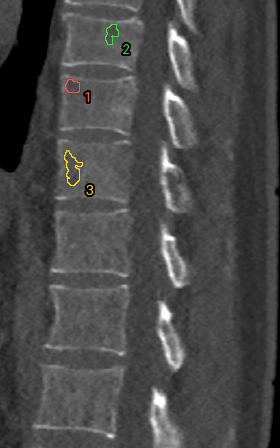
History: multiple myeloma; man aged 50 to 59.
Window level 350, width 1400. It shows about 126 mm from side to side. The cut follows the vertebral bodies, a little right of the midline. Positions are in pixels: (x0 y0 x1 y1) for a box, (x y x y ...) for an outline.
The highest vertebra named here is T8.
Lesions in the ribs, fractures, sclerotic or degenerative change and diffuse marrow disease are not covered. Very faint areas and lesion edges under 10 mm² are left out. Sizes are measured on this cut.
Sagittal reconstruction of a spine CT, conventional reconstruction; low-dose technique without contrast.
The image shows T8 to L2.
Levels:
T8: (65 0 193 29); T9: (62 13 193 89); T10: (58 75 196 147); T11: (56 139 189 211); T12: (51 209 189 286); L1: (45 285 183 370); L2: (34 365 179 447)
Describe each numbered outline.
1. 6 x 5 mm lytic lesion, at (66 80 78 91).
2. 9 x 5 mm lytic lesion, at (106 25 117 43).
3. 15 x 7 mm lytic lesion, at (65 151 81 184); mean about 80 HU.